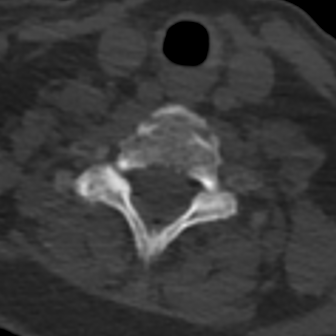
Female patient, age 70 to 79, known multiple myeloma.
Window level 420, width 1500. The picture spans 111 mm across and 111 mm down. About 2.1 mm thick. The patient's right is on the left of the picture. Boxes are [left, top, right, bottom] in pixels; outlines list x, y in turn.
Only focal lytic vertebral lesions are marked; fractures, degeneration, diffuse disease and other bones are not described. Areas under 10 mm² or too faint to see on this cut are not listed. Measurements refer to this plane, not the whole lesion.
Transverse CT image centered on the spine, conventional reconstruction; unenhanced low-dose dual-energy scan.
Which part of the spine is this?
Region: cervical and thoracic spine.
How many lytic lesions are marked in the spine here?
No lytic lesion is recorded on this cut.